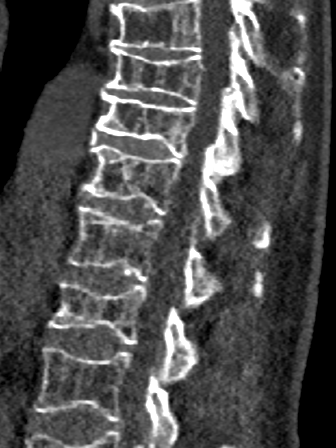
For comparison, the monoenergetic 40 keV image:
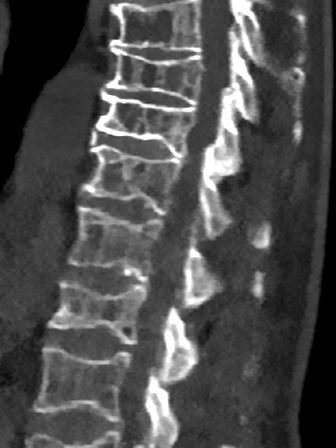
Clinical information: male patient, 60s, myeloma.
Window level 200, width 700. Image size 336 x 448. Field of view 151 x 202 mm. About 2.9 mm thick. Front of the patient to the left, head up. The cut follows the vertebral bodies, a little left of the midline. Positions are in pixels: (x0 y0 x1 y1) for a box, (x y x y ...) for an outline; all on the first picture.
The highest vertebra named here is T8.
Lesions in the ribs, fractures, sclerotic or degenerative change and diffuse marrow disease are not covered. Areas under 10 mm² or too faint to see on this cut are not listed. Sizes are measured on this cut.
Top picture: spine CT, sagittal reformat, standard (polyenergetic) image; non-contrast, dual-layer spectral CT.
Levels shown: T8 to L3.
Recorded lesions:
| Finding | Size | Location |
|---|---|---|
| focal osteolytic lesion | 24 by 14 mm, mean about 0 HU | (125 11 171 42) |
| focal osteolytic lesion | 12 by 8 mm, mean about 0 HU | seen as 3 separate areas, of which the first was measured, (164 67 182 89), (140 64 156 86) and (123 56 132 82) |
| focal osteolytic lesion | 13 by 10 mm, mean about 30 HU | seen as 3 separate areas, of which the first was measured, (118 104 141 130), (146 109 157 117) and (162 115 169 123) |
| focal osteolytic lesion | 13 by 9 mm, mean about 10 HU | (103 163 122 189) |
| focal osteolytic lesion | 6 by 4 mm | (146 187 158 196) |
| focal osteolytic lesion | 15 by 7 mm, mean about 20 HU | (87 223 102 255) |
| focal osteolytic lesion | 8 by 6 mm | seen as 2 separate areas, of which the first was measured, (103 302 115 319) and (73 303 80 311) |
| focal osteolytic lesion | 5 by 3 mm | (123 327 130 335) |
| focal osteolytic lesion | 8 by 6 mm | seen as 2 separate areas, of which the first was measured, (93 369 106 384) and (99 393 113 407) |